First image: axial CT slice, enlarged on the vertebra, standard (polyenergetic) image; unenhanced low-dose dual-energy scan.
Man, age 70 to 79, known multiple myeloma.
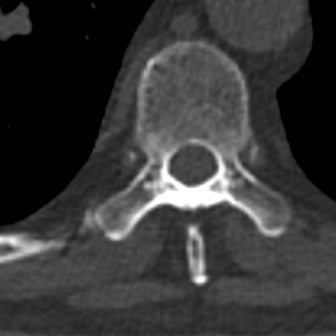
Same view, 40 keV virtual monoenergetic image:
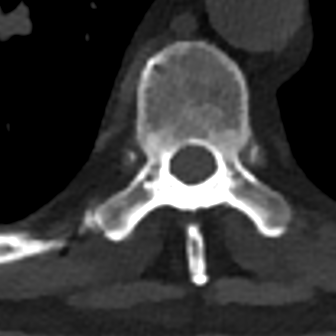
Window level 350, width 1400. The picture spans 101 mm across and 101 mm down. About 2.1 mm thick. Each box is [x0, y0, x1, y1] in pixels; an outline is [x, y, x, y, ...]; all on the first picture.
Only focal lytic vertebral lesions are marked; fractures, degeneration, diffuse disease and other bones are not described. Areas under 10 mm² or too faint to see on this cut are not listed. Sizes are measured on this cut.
Region: thoracic spine.
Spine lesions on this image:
No focal lytic lesion is marked on this image.